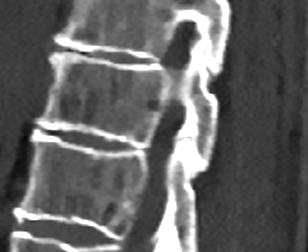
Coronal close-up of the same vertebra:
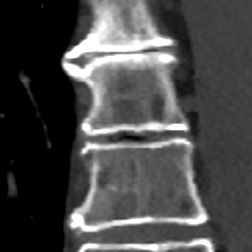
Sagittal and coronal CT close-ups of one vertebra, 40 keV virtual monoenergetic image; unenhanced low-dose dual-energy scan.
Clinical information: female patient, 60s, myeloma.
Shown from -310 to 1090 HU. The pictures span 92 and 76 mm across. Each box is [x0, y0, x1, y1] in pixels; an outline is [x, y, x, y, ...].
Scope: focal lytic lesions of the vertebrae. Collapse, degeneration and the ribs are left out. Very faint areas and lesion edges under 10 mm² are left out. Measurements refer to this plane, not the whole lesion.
The pictures show the thoracic spine.
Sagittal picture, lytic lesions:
- Focal lytic lesion, 6 mm, at [60, 98, 78, 117].
- Focal lytic lesion, 10 mm, at [82, 92, 99, 123].
- Focal lytic lesion, 7 mm, at [103, 202, 116, 223].
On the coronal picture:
Focal lytic lesion, 6 mm, at [151, 98, 161, 118].
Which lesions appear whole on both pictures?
Sagittal [60, 98, 78, 117] matches coronal [151, 98, 161, 118]; AP 6 mm, transverse 3 mm, craniocaudal 6 mm.